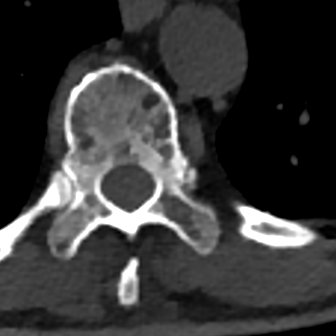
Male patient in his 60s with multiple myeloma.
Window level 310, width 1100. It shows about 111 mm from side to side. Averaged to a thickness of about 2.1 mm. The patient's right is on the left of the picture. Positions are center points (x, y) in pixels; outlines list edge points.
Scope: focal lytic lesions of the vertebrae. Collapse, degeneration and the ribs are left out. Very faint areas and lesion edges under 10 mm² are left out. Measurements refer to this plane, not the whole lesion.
Spine CT, axial close-up, monoenergetic 40 keV image; low-dose technique without contrast.
Thoracic spine.
Lesions:
[{"label": "focal osteolytic lesion", "size": "14 x 6 mm", "location": "outline (75, 109) (85, 111) (82, 119) (85, 126) (83, 131) (93, 136) (94, 139) (87, 149) (81, 147) (71, 125) (71, 116)"},
{"label": "focal osteolytic lesion", "size": "6 x 5 mm", "location": "in 2 parts (size of the first), center (150, 99) and center (126, 80)"},
{"label": "focal osteolytic lesion", "size": "8 x 6 mm", "location": "center (160, 126)"},
{"label": "focal osteolytic lesion", "size": "5 x 5 mm", "location": "center (164, 152)"}]